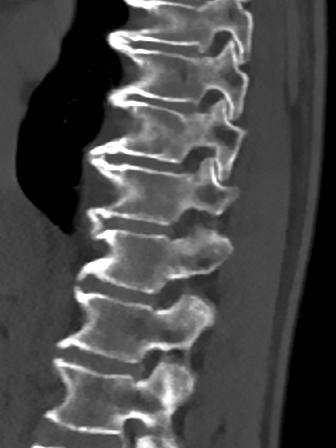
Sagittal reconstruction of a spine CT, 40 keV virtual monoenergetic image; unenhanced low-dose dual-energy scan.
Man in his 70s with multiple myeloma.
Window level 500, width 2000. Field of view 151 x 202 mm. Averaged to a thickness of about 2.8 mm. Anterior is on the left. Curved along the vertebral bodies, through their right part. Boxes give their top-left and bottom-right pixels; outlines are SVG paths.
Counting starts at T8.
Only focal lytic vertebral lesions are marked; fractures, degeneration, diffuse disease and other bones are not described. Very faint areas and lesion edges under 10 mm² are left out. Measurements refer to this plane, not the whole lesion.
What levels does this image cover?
Vertebrae in view: T8 to L3.
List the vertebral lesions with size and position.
No lytic lesion was outlined on this cut.